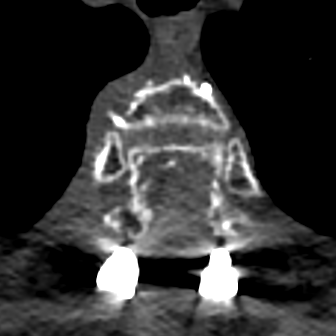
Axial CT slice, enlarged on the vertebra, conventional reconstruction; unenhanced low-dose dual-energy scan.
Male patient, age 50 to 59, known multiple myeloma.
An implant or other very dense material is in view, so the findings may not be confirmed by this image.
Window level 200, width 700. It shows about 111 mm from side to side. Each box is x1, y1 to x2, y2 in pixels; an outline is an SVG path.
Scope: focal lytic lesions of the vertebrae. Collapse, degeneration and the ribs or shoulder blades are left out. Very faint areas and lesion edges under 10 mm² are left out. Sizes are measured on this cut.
The slice lies in the thoracic spine.
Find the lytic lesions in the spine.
13 by 6 mm lytic lesion, outline M155 94L165 95V109L154 104L149 113L143 114L140 119H135L134 112L137 106L149 102Z.
Summary: one lytic lesion.